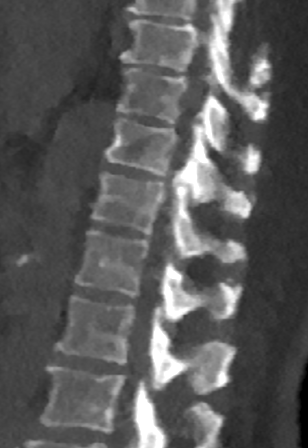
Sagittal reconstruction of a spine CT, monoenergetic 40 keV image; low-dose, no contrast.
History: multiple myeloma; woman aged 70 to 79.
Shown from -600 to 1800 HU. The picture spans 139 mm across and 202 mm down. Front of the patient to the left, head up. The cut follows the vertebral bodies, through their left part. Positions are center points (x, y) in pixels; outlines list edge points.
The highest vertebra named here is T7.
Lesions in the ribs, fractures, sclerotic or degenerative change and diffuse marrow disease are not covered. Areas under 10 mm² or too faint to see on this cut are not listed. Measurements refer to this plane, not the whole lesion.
Levels shown: T7 to L3.
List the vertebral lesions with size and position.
- Focal osteolytic lesion, 16 by 8 mm, outline (151, 135) (154, 136) (143, 148) (144, 153) (140, 154) (138, 158) (127, 157) (125, 151) (129, 142) (136, 140) (141, 136) (148, 137).